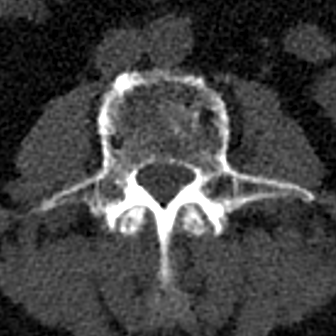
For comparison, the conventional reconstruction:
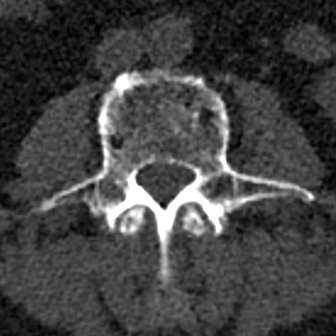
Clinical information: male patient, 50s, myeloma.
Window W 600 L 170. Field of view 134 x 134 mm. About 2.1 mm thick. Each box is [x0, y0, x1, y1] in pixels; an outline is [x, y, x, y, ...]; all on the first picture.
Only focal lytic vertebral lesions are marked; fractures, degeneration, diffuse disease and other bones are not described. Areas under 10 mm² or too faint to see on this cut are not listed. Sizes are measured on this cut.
Top picture: spine CT, axial close-up, 80 keV virtual monoenergetic image; low-dose, no contrast.
Region: lumbar spine.
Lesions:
Lytic lesion, 6 by 5 mm, at [110, 135, 122, 148]. 5 by 4 mm lytic lesion, at [167, 142, 179, 153]. Lytic lesion, 9 by 7 mm, in 2 parts (size of the first), [178, 86, 197, 107] and [199, 108, 215, 126].
In all, three lytic lesions on this image. Largest: 9 by 7 mm.